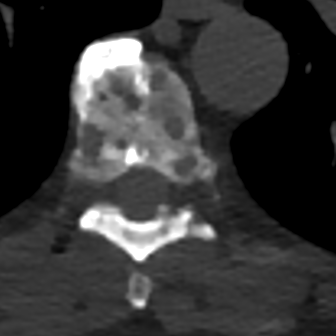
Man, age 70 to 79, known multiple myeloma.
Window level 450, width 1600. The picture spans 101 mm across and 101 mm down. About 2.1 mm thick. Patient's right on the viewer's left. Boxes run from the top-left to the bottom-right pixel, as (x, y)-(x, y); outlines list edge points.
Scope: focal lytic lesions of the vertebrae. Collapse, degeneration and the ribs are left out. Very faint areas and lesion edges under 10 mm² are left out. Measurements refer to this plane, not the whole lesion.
Axial CT slice, enlarged on the vertebra, monoenergetic 40 keV image; low-dose, no contrast.
The slice lies in the thoracic spine.
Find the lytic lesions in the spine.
- Lytic lesion, 13 x 7 mm, at (80, 124)-(105, 165).
- Lytic lesion, 11 x 5 mm, outline (116, 79) (141, 99) (137, 109) (127, 109) (125, 101) (111, 90).
- Lytic lesion, 8 x 6 mm, at (165, 117)-(183, 139).
- Lytic lesion, 8 x 5 mm, at (175, 156)-(196, 175).